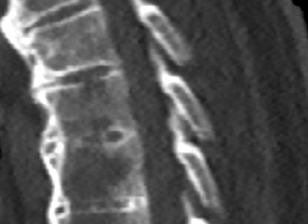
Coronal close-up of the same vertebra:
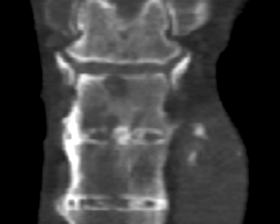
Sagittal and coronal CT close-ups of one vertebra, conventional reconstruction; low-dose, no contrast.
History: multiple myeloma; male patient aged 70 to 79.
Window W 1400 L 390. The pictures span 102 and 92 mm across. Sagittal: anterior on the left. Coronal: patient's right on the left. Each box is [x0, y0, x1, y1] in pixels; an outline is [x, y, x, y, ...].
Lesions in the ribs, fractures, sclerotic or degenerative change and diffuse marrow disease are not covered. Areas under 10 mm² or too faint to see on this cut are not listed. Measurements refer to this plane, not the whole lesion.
The pictures show the thoracic spine.
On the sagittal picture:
- Partly shown osteolytic lesion, at [28, 0, 43, 10].
- 10 by 6 mm osteolytic lesion, in 2 parts (size of the first), [79, 80, 104, 101] and [91, 117, 110, 132]; mean about 80 HU.
- 21 by 14 mm osteolytic lesion, at [64, 155, 125, 199]; mean about 50 HU.
- Partly shown osteolytic lesion, at [73, 213, 116, 223]; mean about 60 HU.
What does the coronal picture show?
12 by 8 mm osteolytic lesion, in 2 parts (size of the first), [84, 106, 118, 130] and [104, 76, 127, 96]; mean about 70 HU.
15 by 13 mm osteolytic lesion, in 2 parts (size of the first), [86, 152, 127, 196] and [134, 157, 153, 182]; mean about 60 HU.
Partly shown osteolytic lesion, at [84, 210, 127, 223]; mean about 70 HU.